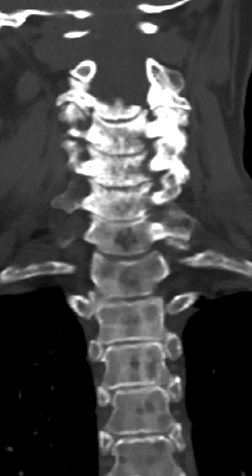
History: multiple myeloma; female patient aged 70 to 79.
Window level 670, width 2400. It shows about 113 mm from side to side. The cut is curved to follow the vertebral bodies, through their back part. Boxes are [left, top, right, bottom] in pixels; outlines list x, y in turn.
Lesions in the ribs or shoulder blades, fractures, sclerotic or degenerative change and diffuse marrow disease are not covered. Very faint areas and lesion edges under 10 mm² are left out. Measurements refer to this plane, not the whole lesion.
Coronal CT reformat of the spine, 40 keV virtual monoenergetic image; unenhanced low-dose dual-energy scan.
The image shows C1 to T5.
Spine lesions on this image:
| Label | Size on this cut | Position |
|---|---|---|
| osteolytic lesion | 0.7 x 0.3 cm | [147, 362, 154, 376] |
| osteolytic lesion | 0.4 x 0.2 cm | [147, 403, 152, 411] |